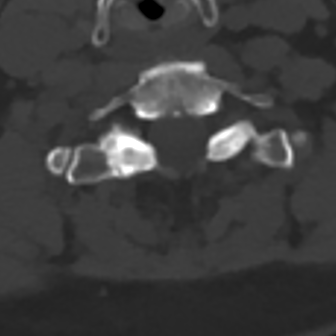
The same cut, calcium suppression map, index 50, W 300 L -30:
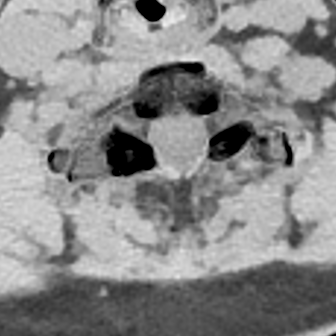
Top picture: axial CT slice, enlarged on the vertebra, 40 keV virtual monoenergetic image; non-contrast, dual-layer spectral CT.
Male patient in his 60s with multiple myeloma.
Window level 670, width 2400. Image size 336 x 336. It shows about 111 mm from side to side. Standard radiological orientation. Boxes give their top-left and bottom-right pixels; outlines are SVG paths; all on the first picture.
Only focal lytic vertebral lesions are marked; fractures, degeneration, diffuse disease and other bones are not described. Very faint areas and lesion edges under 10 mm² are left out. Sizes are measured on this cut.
Cervical and thoracic spine.
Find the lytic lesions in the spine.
No lytic lesion was outlined on this cut.